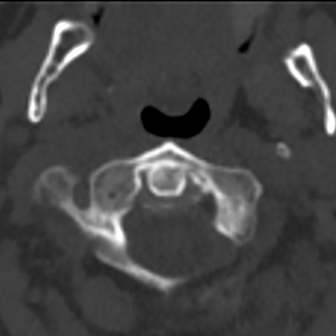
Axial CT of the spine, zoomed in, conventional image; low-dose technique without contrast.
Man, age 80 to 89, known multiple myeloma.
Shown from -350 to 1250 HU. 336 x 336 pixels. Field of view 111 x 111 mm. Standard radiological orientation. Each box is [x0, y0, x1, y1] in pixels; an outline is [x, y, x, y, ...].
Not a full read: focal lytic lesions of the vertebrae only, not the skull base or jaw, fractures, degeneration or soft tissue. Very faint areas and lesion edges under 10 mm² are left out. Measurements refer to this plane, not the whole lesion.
The slice cuts parts of C1 and C2.
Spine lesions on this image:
No lytic lesion was outlined on this cut.